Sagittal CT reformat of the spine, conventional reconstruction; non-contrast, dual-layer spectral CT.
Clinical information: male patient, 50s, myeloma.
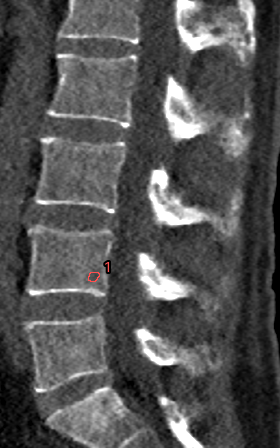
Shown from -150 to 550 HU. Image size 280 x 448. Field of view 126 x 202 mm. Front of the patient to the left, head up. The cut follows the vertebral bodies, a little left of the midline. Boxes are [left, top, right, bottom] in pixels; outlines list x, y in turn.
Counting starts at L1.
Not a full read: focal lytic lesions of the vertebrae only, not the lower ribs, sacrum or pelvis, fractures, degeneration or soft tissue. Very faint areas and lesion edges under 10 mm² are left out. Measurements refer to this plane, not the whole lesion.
Vertebrae in view: L1 to L5.
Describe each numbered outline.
1. 0.5 x 0.3 cm focal lytic lesion, at [89, 273, 98, 280].